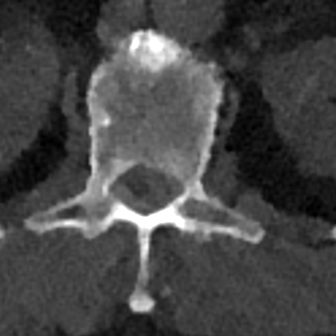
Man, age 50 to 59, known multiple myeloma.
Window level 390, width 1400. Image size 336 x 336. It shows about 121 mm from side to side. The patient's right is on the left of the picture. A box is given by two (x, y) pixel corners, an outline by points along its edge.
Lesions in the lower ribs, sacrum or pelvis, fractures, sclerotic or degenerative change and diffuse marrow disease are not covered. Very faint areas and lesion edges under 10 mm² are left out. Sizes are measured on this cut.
Transverse CT image centered on the spine, 40 keV virtual monoenergetic image; non-contrast, dual-layer spectral CT.
Lumbar spine.
Spine lesions on this image:
No focal lytic lesion is marked on this image.